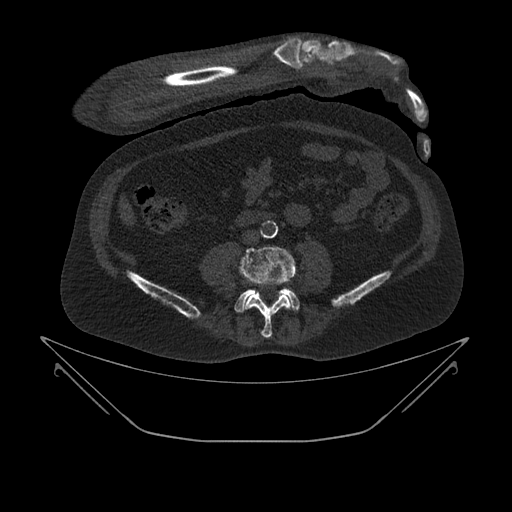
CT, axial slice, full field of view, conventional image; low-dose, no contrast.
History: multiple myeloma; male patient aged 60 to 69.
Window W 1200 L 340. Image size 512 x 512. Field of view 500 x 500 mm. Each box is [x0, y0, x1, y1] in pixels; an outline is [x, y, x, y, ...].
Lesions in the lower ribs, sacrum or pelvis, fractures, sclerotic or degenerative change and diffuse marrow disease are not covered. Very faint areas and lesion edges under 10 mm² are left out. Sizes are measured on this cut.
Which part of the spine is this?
Region: lumbar spine.
Levels in the slice: L4 and L5.
L4 lies at [240, 247, 295, 337].
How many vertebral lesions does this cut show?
Two lytic lesions.
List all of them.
- Lytic lesion, 22 mm, seen as 2 separate areas, of which the first was measured, [244, 252, 256, 274] and [261, 250, 268, 264]; attenuation near 70 HU.
- Lytic lesion, 6 mm, at [279, 254, 283, 259].